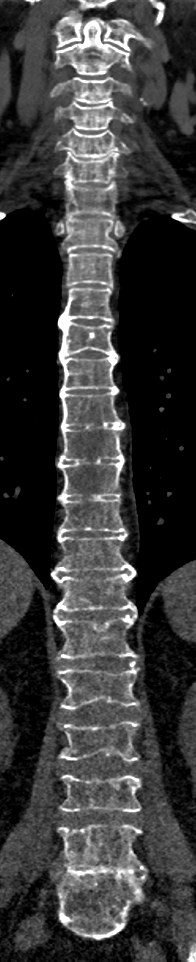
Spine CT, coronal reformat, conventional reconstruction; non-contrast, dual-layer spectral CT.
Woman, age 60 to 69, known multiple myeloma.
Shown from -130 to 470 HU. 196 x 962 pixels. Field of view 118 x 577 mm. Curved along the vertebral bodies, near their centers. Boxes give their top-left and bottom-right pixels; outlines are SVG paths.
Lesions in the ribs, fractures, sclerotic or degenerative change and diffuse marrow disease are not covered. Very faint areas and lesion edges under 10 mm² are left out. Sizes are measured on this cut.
Vertebrae in view: C1 to L5.
Lesions:
| Finding | Size | Location |
|---|---|---|
| focal osteolytic lesion | 5 x 2 mm | x1=88 y1=55 x2=96 y2=58 |
| focal osteolytic lesion | 7 x 3 mm | x1=74 y1=80 x2=79 y2=91 |
| focal osteolytic lesion | 7 x 4 mm | x1=104 y1=81 x2=112 y2=88 |
| focal osteolytic lesion | 12 x 4 mm | x1=69 y1=159 x2=79 y2=178 |
| focal osteolytic lesion | 6 x 3 mm | x1=102 y1=166 x2=107 y2=176 |
| focal osteolytic lesion | 6 x 5 mm | x1=104 y1=200 x2=111 y2=208 |
| focal osteolytic lesion | 12 x 6 mm, mean about 60 HU | x1=70 y1=298 x2=82 y2=314 |
| focal osteolytic lesion | 11 x 10 mm, mean about 90 HU | seen as 2 separate areas, of which the first was measured, x1=90 y1=332 x2=107 y2=348 and x1=80 y1=330 x2=87 y2=345 |
| focal osteolytic lesion | 6 x 5 mm | seen as 2 separate areas, of which the first was measured, x1=80 y1=375 x2=87 y2=384 and x1=69 y1=376 x2=73 y2=384 |
| focal osteolytic lesion | 24 x 18 mm, mean about 40 HU | seen as 2 separate areas, of which the first was measured, outline M93 430H101L105 434L104 444L101 446L100 454L92 459L85 456L82 458L77 457L69 449V441L79 433Z and x1=69 y1=465 x2=99 y2=494 |
| focal osteolytic lesion | 20 x 12 mm, mean about 50 HU | x1=69 y1=501 x2=101 y2=523 |
| focal osteolytic lesion | 10 x 8 mm, mean about 60 HU | x1=64 y1=540 x2=79 y2=554 |
| focal osteolytic lesion | 10 x 4 mm | x1=121 y1=782 x2=128 y2=798 |
| focal osteolytic lesion | 12 x 10 mm, mean about 70 HU | x1=68 y1=834 x2=85 y2=852 |
| focal osteolytic lesion | 8 x 4 mm | seen as 2 separate areas, of which the first was measured, x1=109 y1=832 x2=119 y2=842 and x1=115 y1=843 x2=120 y2=857 |